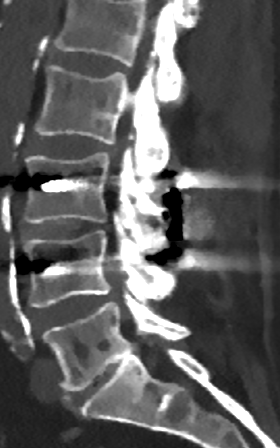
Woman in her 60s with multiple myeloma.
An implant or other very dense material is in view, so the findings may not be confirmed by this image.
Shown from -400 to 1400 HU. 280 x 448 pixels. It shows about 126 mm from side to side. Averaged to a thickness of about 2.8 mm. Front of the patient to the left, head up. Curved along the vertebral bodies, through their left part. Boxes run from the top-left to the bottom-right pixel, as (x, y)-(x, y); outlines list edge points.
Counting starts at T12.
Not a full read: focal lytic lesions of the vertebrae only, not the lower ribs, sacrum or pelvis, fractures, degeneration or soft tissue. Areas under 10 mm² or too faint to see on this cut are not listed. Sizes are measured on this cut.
Sagittal CT reformat of the spine, virtual monoenergetic reconstruction at 40 keV; non-contrast, dual-layer spectral CT.
Vertebrae in view: T12 to L5.
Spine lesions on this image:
- Focal lytic lesion, 8 mm, at (62, 83)-(71, 98).
- Focal lytic lesion, 16 mm, outline (72, 336) (76, 337) (88, 348) (88, 355) (86, 357) (88, 365) (86, 367) (79, 363) (79, 359) (73, 350) (75, 341) (70, 338).
- Focal lytic lesion, 5 mm, at (72, 367)-(80, 377).
- Focal lytic lesion, 6 mm, at (97, 341)-(110, 350).